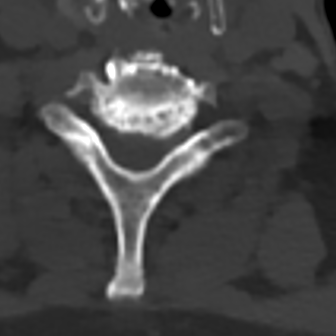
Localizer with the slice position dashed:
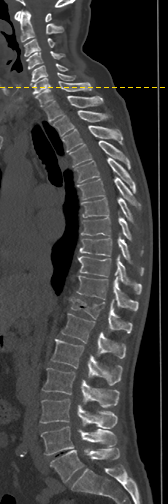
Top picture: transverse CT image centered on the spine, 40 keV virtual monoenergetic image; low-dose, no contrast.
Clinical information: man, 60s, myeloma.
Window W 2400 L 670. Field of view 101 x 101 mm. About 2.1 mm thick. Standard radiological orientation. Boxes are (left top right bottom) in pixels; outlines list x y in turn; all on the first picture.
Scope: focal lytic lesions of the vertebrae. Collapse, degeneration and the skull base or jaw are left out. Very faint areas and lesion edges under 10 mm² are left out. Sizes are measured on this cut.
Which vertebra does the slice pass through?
The slice cuts parts of C6 and C7.
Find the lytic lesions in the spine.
No lytic lesion was outlined on this cut.